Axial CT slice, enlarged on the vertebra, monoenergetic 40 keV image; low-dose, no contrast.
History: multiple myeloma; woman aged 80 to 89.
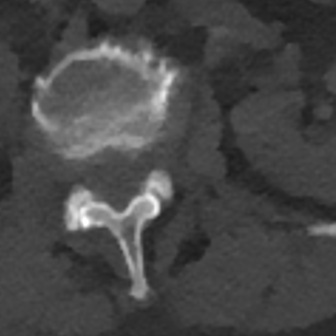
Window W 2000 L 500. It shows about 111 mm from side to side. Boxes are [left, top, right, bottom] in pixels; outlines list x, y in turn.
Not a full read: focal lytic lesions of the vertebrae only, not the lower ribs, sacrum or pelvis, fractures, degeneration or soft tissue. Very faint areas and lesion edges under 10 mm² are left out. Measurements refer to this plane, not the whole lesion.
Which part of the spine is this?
Region: lumbar spine.
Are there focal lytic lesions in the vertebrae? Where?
No focal lytic lesion is marked on this image.